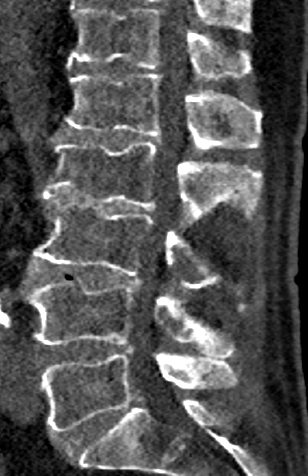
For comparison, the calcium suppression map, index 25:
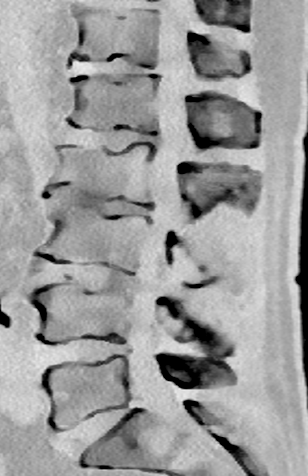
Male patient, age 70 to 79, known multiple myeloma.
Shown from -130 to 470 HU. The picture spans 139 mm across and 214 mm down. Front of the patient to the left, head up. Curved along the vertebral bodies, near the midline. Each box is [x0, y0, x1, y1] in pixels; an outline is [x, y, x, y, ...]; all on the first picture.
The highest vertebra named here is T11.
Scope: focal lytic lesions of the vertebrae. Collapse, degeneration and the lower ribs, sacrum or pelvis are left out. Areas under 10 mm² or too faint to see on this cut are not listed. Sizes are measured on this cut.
First image: sagittal reconstruction of a spine CT, conventional reconstruction; low-dose, no contrast.
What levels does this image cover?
Vertebrae in view: T11 to L5.
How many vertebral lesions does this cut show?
One lytic lesion.
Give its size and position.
- Lytic lesion, 18 mm, outline [175, 248, 184, 252, 193, 264, 197, 274, 202, 277, 201, 279, 185, 280, 177, 275, 173, 267, 176, 260, 174, 255].